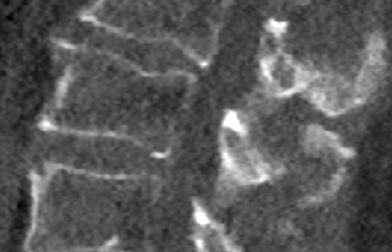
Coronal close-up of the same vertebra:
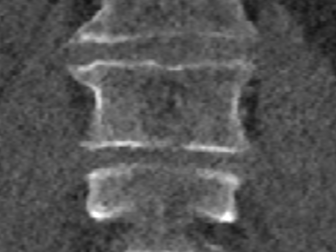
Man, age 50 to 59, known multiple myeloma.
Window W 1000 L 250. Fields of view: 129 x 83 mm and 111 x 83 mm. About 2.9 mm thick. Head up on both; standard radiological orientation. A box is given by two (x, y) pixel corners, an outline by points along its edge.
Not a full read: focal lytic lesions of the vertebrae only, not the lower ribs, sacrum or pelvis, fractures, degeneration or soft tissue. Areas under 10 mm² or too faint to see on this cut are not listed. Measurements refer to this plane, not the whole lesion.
Two enlarged CT reformats of a vertebra, sagittal then coronal, standard (polyenergetic) image; low-dose, no contrast.
Region: lumbar spine.
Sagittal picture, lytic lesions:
No lytic lesion is recorded on this cut.
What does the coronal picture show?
No lytic lesion was outlined on this cut.